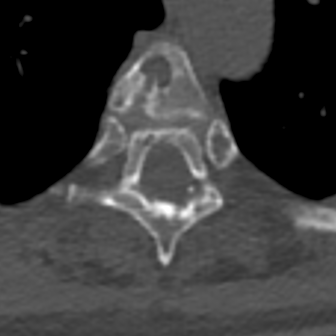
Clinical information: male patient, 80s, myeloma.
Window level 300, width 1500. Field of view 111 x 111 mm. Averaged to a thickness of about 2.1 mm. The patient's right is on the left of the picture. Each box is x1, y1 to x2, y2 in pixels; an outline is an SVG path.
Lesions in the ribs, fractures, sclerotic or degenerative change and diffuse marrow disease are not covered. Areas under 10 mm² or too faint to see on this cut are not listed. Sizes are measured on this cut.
Axial CT slice, enlarged on the vertebra, conventional image; non-contrast, dual-layer spectral CT.
Region: thoracic spine.
Levels in the slice: T4 and T5.
Recorded lesions:
Lytic lesion, 11 x 9 mm, at x1=143 y1=55 x2=171 y2=86.
In all, one lytic lesion on this image.